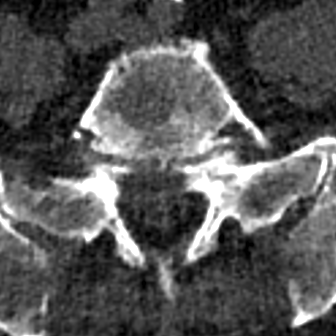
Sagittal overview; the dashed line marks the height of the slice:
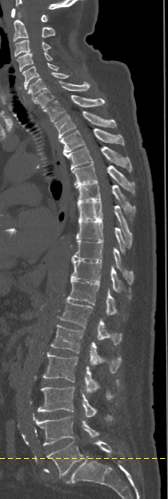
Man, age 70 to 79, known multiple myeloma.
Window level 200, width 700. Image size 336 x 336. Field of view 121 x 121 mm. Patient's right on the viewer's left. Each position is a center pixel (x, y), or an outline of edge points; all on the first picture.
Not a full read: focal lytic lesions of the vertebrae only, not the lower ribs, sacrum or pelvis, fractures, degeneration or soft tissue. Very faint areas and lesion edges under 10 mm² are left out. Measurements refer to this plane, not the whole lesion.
First image: axial CT slice, enlarged on the vertebra, conventional image; unenhanced low-dose dual-energy scan.
The slice passes through L5.
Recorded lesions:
Focal lytic lesion, 24 by 18 mm, outline (138, 73) (146, 81) (162, 89) (168, 97) (174, 98) (165, 120) (157, 123) (149, 121) (141, 128) (129, 125) (118, 112) (111, 112) (107, 107) (113, 92) (123, 88) (126, 80).
Total: one focal lytic lesion.